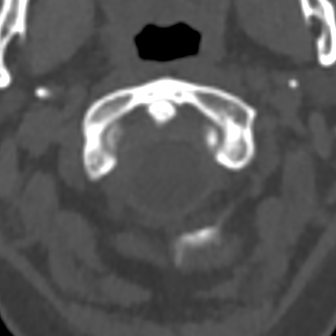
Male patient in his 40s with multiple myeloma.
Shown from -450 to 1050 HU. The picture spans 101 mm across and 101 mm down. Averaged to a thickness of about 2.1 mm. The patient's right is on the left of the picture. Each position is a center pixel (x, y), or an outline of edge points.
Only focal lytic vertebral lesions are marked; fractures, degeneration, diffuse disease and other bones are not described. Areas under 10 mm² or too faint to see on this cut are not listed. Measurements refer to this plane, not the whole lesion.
Transverse CT image centered on the spine, conventional image; low-dose, no contrast.
The slice cuts parts of C1 and C2.
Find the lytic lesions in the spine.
No lytic lesion was outlined on this cut.